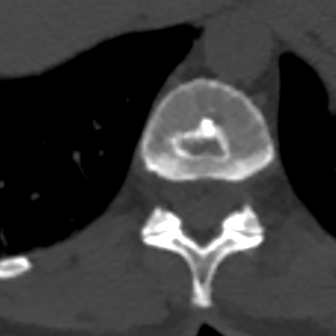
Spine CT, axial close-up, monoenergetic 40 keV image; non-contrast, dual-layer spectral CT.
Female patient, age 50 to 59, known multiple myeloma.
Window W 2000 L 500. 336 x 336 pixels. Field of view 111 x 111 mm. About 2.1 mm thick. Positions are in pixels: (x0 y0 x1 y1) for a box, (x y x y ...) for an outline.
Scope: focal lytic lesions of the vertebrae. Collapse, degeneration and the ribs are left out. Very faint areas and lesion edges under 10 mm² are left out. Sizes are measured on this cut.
Region: thoracic spine.
Recorded lesions:
No lytic lesion was outlined on this cut.